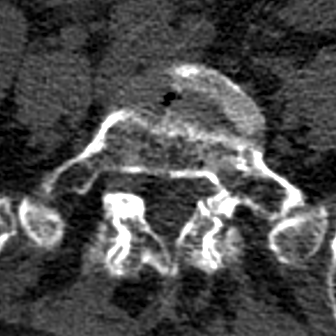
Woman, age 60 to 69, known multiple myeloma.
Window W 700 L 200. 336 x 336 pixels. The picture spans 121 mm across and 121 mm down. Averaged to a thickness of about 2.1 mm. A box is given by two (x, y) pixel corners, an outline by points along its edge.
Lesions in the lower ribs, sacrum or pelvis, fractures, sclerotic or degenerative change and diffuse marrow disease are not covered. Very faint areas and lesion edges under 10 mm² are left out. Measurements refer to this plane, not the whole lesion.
Axial CT slice, enlarged on the vertebra, conventional reconstruction; non-contrast, dual-layer spectral CT.
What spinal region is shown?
Region: lumbar spine.
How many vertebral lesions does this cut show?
One focal lytic lesion.
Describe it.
- 7 x 4 mm focal lytic lesion, at (168, 144)-(180, 163).